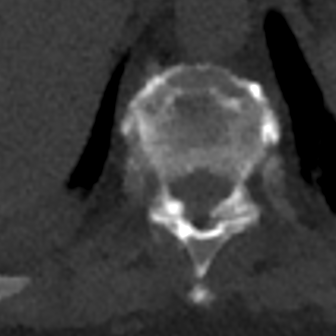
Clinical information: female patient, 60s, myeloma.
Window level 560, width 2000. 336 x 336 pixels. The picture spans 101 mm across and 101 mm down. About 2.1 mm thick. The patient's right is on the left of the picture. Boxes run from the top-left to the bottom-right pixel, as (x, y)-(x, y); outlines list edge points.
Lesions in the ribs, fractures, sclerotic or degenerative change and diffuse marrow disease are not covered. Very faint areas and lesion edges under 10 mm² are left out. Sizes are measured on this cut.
Spine CT, axial close-up, 40 keV virtual monoenergetic image; low-dose, no contrast.
Region: thoracic spine.
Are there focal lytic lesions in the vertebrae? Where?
No focal lytic lesion is marked on this image.